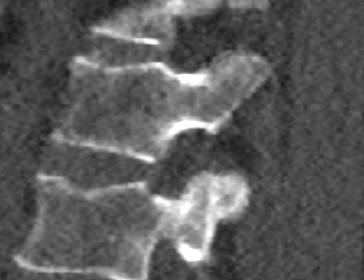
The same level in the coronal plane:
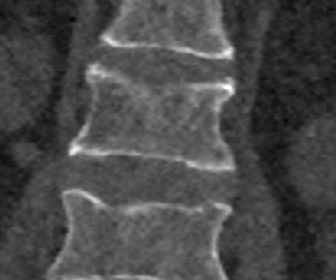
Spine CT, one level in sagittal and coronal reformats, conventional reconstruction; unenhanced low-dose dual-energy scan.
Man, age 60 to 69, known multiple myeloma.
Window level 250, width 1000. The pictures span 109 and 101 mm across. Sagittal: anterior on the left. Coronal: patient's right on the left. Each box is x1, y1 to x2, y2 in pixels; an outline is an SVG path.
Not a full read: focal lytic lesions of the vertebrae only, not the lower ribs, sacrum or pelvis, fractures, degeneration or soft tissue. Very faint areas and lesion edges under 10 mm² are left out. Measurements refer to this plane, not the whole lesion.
Thoracic and lumbar spine.
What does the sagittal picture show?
12 by 10 mm osteolytic lesion, at x1=73 y1=95 x2=112 y2=127.
11 by 10 mm osteolytic lesion, at x1=116 y1=81 x2=150 y2=113.
13 by 6 mm osteolytic lesion, at x1=96 y1=207 x2=136 y2=227.
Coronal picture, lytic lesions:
5 by 3 mm osteolytic lesion, at x1=151 y1=3 x2=166 y2=12.
13 by 8 mm osteolytic lesion, at x1=89 y1=103 x2=120 y2=136.
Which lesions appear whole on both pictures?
Sagittal x1=73 y1=95 x2=112 y2=127 matches coronal x1=89 y1=103 x2=120 y2=136; AP 12 mm, transverse 9 mm, craniocaudal 10 mm.